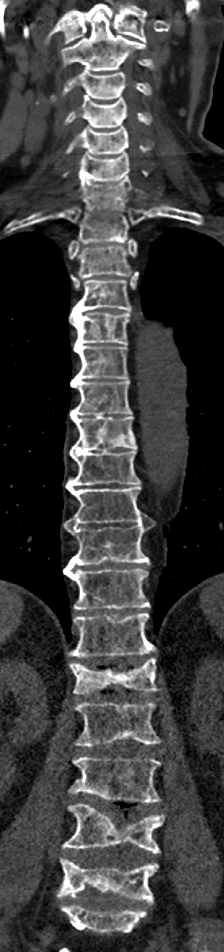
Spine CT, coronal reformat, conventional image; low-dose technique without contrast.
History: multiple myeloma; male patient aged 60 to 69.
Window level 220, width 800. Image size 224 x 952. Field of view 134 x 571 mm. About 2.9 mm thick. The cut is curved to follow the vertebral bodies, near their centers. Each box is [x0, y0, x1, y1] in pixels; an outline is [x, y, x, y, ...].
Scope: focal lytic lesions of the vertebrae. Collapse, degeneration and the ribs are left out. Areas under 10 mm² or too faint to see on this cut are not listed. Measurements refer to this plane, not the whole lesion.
Vertebrae in view: C1 to L5.
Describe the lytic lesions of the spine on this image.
[{"label": "focal lytic lesion", "size": "8 x 6 mm", "location": "[93, 41, 106, 52]"},
{"label": "focal lytic lesion", "size": "7 x 5 mm", "location": "[86, 163, 95, 171]"},
{"label": "focal lytic lesion", "size": "6 x 5 mm", "location": "[83, 229, 90, 238]"},
{"label": "focal lytic lesion", "size": "5 x 3 mm", "location": "[85, 322, 90, 330]"},
{"label": "focal lytic lesion", "size": "8 x 4 mm", "location": "[100, 324, 106, 337]"},
{"label": "focal lytic lesion", "size": "12 x 5 mm", "location": "[114, 319, 121, 337]", "density": "attenuation near 40 HU"},
{"label": "focal lytic lesion", "size": "6 x 3 mm", "location": "[117, 362, 122, 371]"},
{"label": "focal lytic lesion", "size": "5 x 3 mm", "location": "[98, 404, 103, 410]"},
{"label": "focal lytic lesion", "size": "8 x 4 mm", "location": "[90, 423, 97, 434]"},
{"label": "focal lytic lesion", "size": "16 x 13 mm", "location": "seen as 3 separate areas, of which the first was measured, [82, 458, 103, 481], [121, 458, 129, 474] and [103, 456, 110, 462]", "density": "attenuation near 30 HU"},
{"label": "focal lytic lesion", "size": "28 x 17 mm", "location": "outline [103, 492, 124, 494, 128, 499, 128, 505, 131, 508, 129, 513, 126, 516, 119, 515, 115, 518, 106, 514, 105, 518, 101, 519, 99, 516, 101, 511, 99, 508, 101, 504, 93, 503, 87, 505, 85, 501, 88, 498, 93, 497, 94, 493, 98, 494]", "density": "attenuation near 40 HU"},
{"label": "focal lytic lesion", "size": "18 x 9 mm", "location": "[94, 530, 120, 546]", "density": "attenuation near 40 HU"},
{"label": "focal lytic lesion", "size": "26 x 16 mm", "location": "seen as 2 separate areas, of which the first was measured, outline [111, 760, 113, 762, 116, 760, 118, 763, 116, 767, 118, 770, 117, 793, 113, 793, 111, 789, 112, 773, 110, 770, 108, 772, 106, 772, 105, 770, 103, 772, 103, 777, 103, 775, 100, 772, 98, 776, 98, 772, 96, 770, 93, 775, 91, 773, 91, 768, 88, 768, 90, 765, 90, 761, 100, 761, 101, 763, 103, 762, 105, 766, 106, 763] and [130, 760, 151, 790]", "density": "attenuation near 40 HU"},
{"label": "focal lytic lesion", "size": "22 x 11 mm", "location": "seen as 2 separate areas, of which the first was measured, outline [89, 815, 98, 818, 98, 820, 92, 824, 93, 829, 97, 828, 97, 833, 95, 832, 93, 836, 92, 833, 90, 834, 90, 843, 72, 843, 77, 838, 80, 837, 80, 830] and [99, 830, 102, 846]", "density": "attenuation near 80 HU"},
{"label": "focal lytic lesion", "size": "7 x 4 mm", "location": "[132, 832, 143, 838]"},
{"label": "focal lytic lesion", "size": "7 x 6 mm", "location": "[114, 872, 123, 883]"}]